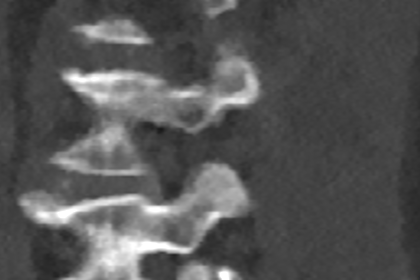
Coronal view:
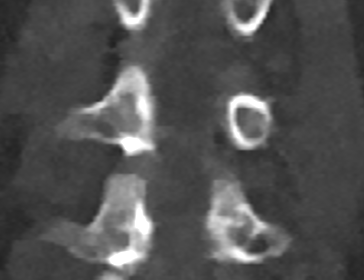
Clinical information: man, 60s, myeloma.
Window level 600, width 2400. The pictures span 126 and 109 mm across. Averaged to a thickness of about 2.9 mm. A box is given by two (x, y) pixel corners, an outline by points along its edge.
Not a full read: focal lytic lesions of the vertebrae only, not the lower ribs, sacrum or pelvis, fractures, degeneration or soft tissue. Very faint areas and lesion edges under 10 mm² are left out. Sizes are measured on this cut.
Sagittal and coronal CT close-ups of one vertebra, virtual monoenergetic reconstruction at 40 keV; low-dose, no contrast.
Region: lumbar spine.
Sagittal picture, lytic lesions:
- 7 by 4 mm lytic lesion, at (181, 110)-(202, 124).
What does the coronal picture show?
- Partly shown lytic lesion, at (233, 0)-(252, 17).
- 6 by 3 mm lytic lesion, at (97, 122)-(112, 135).
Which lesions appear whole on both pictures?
The lesion at (181, 110)-(202, 124) (sagittal) is the one at (97, 122)-(112, 135) (coronal): 6 mm front to back, 5 mm side to side, 4 mm tall.